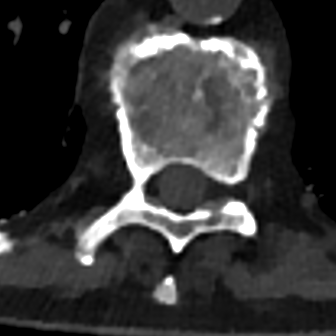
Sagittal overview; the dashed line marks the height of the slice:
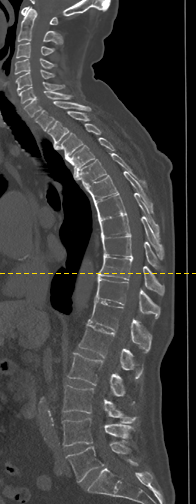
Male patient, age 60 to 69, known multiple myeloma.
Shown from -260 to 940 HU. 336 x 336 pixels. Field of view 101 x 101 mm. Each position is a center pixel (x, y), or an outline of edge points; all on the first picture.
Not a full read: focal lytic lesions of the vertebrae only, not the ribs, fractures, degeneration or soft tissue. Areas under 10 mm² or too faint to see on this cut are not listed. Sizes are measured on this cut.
First image: spine CT, axial close-up, 40 keV virtual monoenergetic image; unenhanced low-dose dual-energy scan.
Levels in the slice: T9 and T10.
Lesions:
[{"label": "osteolytic lesion", "size": "16 x 5 mm", "location": "center (211, 103)"}]